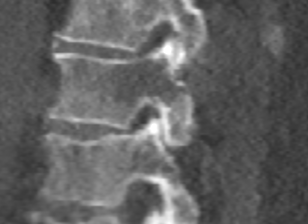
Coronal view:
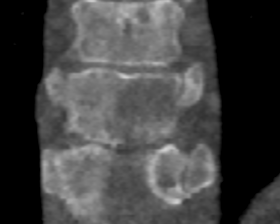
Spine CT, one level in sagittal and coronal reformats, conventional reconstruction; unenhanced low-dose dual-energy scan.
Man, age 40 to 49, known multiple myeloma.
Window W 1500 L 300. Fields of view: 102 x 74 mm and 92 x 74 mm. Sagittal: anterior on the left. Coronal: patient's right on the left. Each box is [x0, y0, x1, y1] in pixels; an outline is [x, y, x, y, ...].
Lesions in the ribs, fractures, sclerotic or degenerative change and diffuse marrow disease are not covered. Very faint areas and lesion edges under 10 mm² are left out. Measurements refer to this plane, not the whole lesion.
Region: thoracic spine.
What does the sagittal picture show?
- 7 mm osteolytic lesion, at [72, 59, 87, 78].
- 25 mm osteolytic lesion, at [100, 60, 175, 102].
- 8 mm osteolytic lesion, at [131, 153, 153, 172].
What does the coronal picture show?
- 5 mm osteolytic lesion, at [137, 9, 148, 21].
- 20 mm osteolytic lesion, at [116, 80, 175, 118].
- 5 mm osteolytic lesion, at [160, 178, 174, 187].
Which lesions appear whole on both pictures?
The lesion at [100, 60, 175, 102] (sagittal) is the one at [116, 80, 175, 118] (coronal): 25 mm front to back, 20 mm side to side, 14 mm tall.
The lesion at [131, 153, 153, 172] (sagittal) is the one at [160, 178, 174, 187] (coronal): 7 mm front to back, 5 mm side to side, 6 mm tall.